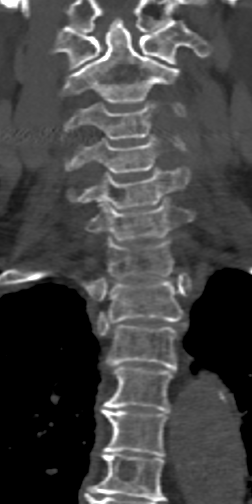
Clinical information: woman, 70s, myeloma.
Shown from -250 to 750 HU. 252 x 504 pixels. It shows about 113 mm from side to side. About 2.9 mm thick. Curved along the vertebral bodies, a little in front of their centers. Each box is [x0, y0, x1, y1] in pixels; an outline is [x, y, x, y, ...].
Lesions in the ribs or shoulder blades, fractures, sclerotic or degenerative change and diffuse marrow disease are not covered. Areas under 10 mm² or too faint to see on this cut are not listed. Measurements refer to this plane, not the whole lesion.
Coronal reconstruction of a spine CT, conventional reconstruction; low-dose technique without contrast.
Vertebrae in view: C1 to T6.
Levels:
C1: [54, 20, 212, 68]; C2: [63, 20, 178, 102]; C3: [63, 102, 184, 139]; C4: [65, 137, 182, 173]; C5: [69, 168, 189, 209]; C6: [84, 198, 195, 241]; C7: [107, 239, 173, 278]; T1: [108, 281, 182, 322]; T2: [106, 325, 176, 368]; T3: [104, 367, 171, 411]; T4: [102, 411, 165, 455]; T5: [89, 454, 165, 501]; T6: [87, 495, 152, 503]
Spine lesions on this image:
22 by 9 mm focal osteolytic lesion, at [100, 64, 148, 83]; attenuation near 30 HU. Focal osteolytic lesion, 7 by 3 mm, at [106, 117, 120, 123]. Focal osteolytic lesion, 9 by 6 mm, at [108, 185, 124, 200]. Focal osteolytic lesion, 7 by 5 mm, at [151, 376, 161, 391]. 11 by 8 mm focal osteolytic lesion, seen as 2 separate areas, of which the first was measured, [119, 460, 136, 480] and [141, 468, 152, 485]; attenuation near 30 HU.
In all, five focal osteolytic lesions on this image. The largest measures 22 by 9 mm.